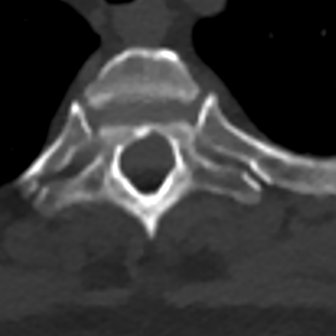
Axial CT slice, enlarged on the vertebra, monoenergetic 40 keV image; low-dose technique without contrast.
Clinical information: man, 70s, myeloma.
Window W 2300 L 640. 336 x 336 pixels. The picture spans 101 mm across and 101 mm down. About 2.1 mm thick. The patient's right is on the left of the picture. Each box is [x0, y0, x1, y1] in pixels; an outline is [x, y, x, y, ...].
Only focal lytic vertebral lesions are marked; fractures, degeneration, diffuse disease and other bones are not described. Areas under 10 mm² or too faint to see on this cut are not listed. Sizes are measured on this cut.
The slice lies in the thoracic spine.
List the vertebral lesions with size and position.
No focal lytic lesion is marked on this image.